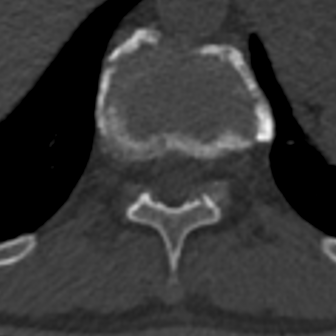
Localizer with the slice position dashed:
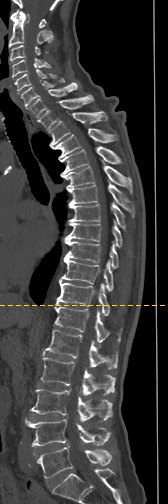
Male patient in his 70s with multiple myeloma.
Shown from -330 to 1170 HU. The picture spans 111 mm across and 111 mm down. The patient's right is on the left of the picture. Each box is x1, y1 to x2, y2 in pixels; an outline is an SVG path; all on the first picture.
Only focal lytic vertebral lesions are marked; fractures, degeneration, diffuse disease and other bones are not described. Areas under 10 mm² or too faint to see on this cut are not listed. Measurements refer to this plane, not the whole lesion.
First image: axial CT slice, enlarged on the vertebra, standard (polyenergetic) image; low-dose, no contrast.
The slice cuts parts of T11 and T12.
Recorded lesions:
No lytic lesion was outlined on this cut.